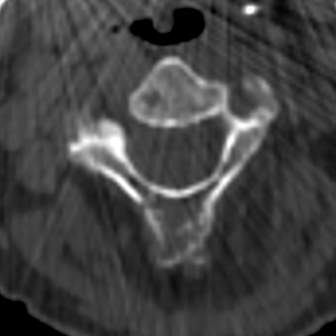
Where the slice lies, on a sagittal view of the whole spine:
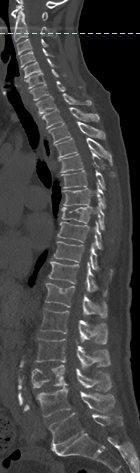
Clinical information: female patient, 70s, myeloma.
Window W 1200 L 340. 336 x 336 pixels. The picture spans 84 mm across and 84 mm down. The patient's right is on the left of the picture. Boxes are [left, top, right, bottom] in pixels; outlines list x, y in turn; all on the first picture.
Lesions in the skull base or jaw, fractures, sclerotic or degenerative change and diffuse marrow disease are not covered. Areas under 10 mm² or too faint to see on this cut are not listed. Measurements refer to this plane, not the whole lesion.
First image: axial CT of the spine, zoomed in, standard (polyenergetic) image; non-contrast, dual-layer spectral CT.
This is C2.
The vertebra's cross-section is at [67, 57, 277, 267].
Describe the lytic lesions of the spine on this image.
18 by 10 mm osteolytic lesion, outline [212, 183, 214, 186, 203, 198, 202, 206, 192, 216, 183, 214, 174, 227, 168, 225, 161, 208, 151, 208, 145, 203, 145, 192, 153, 200, 159, 195, 173, 201, 189, 197]; attenuation near 40 HU.
Summary: one osteolytic lesion.